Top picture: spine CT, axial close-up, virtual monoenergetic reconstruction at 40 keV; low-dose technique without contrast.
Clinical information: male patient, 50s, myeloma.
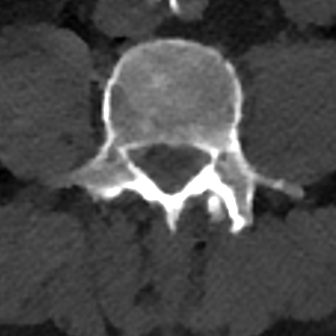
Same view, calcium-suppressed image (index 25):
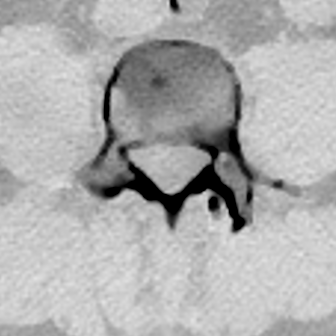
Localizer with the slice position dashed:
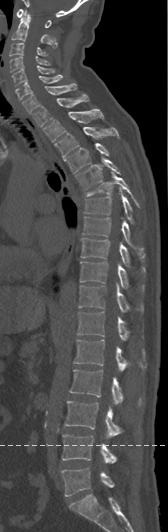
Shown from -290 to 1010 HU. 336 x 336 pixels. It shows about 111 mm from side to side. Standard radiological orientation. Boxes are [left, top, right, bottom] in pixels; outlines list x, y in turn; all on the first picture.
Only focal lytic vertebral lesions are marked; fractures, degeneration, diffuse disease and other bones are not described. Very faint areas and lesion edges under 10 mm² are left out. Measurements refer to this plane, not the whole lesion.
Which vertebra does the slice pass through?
This is L4.
L4 lies at [52, 40, 301, 231].
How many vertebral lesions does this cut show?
One focal lytic lesion.
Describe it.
- Focal lytic lesion, 0.8 x 0.4 cm, at [111, 87, 122, 110].